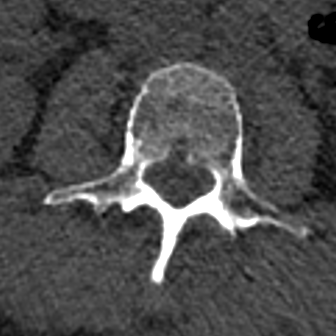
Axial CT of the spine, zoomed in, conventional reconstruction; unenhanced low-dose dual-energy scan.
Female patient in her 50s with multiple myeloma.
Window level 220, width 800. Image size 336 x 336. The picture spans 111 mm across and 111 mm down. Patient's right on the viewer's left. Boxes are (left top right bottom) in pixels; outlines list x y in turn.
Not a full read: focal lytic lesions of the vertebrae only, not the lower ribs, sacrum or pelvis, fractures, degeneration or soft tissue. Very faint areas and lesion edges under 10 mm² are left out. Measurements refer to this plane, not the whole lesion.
The slice lies in the lumbar spine.
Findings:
| Label | Size on this cut | Position |
|---|---|---|
| focal lytic lesion | 0.8 x 0.4 cm | (220 144 232 167) |